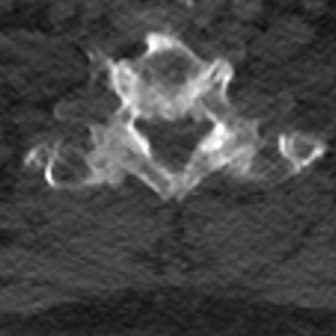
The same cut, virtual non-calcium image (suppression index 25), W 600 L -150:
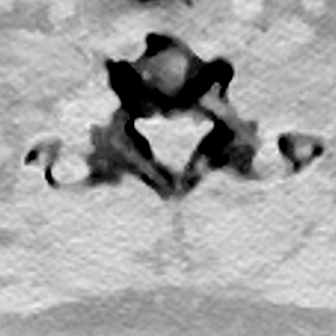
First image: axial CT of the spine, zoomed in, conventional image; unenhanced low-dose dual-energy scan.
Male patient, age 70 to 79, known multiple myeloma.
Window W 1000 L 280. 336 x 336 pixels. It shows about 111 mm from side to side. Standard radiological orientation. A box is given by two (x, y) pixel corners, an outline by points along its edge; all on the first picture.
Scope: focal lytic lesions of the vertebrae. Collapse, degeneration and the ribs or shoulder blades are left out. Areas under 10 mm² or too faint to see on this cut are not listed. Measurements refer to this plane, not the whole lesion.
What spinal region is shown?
Region: cervical and thoracic spine.
Levels in the slice: C6, C7 and T1.
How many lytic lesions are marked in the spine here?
One focal osteolytic lesion.
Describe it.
Focal osteolytic lesion, 6 mm, at (169, 56)-(186, 72).